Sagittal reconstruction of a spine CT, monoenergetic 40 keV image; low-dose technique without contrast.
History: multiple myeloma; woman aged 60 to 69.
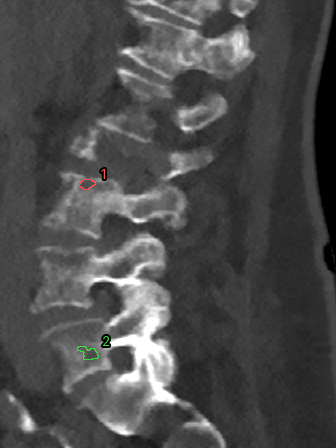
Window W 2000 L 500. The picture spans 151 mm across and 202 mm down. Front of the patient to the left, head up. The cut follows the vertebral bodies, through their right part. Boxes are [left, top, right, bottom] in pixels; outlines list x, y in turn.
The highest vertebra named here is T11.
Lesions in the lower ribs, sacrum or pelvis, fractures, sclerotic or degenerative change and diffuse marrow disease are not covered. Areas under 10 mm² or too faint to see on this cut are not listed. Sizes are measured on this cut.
Vertebrae in view: T11 to L5.
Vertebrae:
T11: [131, 0, 255, 44]; T12: [118, 10, 253, 78]; L1: [97, 69, 226, 141]; L2: [73, 130, 211, 180]; L3: [44, 173, 184, 237]; L4: [32, 233, 167, 325]; L5: [44, 281, 174, 388]
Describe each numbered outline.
1. Lytic lesion, 0.7 x 0.4 cm, at [80, 180, 94, 188].
2. Lytic lesion, 1.0 x 0.5 cm, at [78, 347, 97, 358].